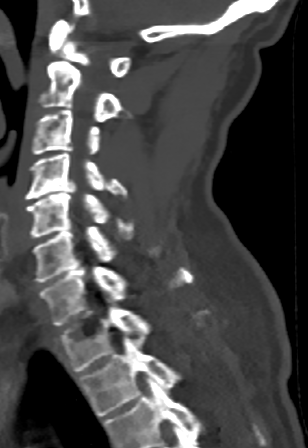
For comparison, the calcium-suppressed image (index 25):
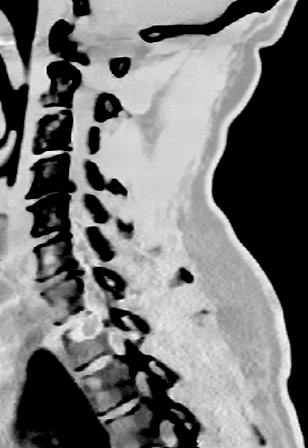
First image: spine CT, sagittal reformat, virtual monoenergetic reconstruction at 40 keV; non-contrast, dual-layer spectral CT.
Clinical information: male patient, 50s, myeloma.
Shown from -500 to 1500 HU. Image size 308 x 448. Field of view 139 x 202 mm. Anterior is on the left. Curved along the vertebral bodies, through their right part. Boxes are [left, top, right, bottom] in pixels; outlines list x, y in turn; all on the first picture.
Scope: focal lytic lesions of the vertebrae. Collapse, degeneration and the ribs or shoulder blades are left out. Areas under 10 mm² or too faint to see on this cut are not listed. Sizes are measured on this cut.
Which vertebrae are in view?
Levels shown: C1 to T4.
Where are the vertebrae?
C1: [49, 21, 128, 77]; C2: [40, 62, 122, 121]; C3: [32, 109, 98, 153]; C4: [27, 154, 126, 198]; C5: [27, 194, 133, 236]; C6: [34, 226, 111, 282]; C7: [40, 267, 191, 324]; T1: [60, 309, 148, 371]; T2: [78, 338, 177, 415]; T3: [104, 383, 198, 447]; T4: [165, 428, 196, 447]
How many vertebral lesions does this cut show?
Six osteolytic lesions.
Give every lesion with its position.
- Osteolytic lesion, 6 by 3 mm, at [47, 121, 58, 129].
- Osteolytic lesion, 5 by 3 mm, at [45, 254, 52, 263].
- Osteolytic lesion, 4 by 3 mm, at [53, 307, 59, 315].
- Osteolytic lesion, 10 by 8 mm, at [81, 317, 99, 335].
- Osteolytic lesion, 6 by 4 mm, at [97, 393, 110, 402].
- Osteolytic lesion, partly visible, at [123, 439, 138, 447].